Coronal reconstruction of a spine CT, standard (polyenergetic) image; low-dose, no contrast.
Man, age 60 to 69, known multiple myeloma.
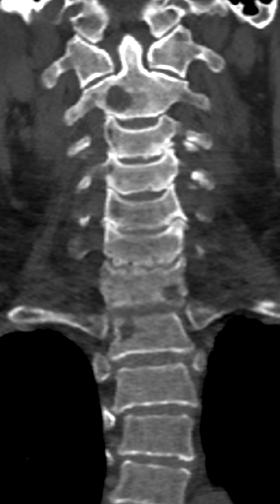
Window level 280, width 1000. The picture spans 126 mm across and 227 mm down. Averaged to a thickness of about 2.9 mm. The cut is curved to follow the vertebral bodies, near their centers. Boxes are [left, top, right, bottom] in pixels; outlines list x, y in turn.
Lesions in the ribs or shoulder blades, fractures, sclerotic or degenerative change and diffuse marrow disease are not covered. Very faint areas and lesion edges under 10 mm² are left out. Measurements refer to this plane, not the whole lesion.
The image shows C1 to T4.
Levels:
C1: [41, 25, 222, 86]; C2: [65, 35, 209, 124]; C3: [67, 115, 212, 158]; C4: [77, 147, 214, 194]; C5: [79, 186, 209, 229]; C6: [70, 219, 203, 265]; C7: [100, 257, 187, 307]; T1: [108, 312, 194, 359]; T2: [113, 363, 196, 412]; T3: [117, 415, 194, 460]; T4: [110, 461, 190, 503]
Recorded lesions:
- Lytic lesion, 12 x 10 mm, outline [111, 87, 120, 87, 129, 94, 131, 101, 128, 107, 113, 108, 106, 102, 106, 97].
- Lytic lesion, 8 x 5 mm, at [111, 201, 122, 216].
- Lytic lesion, 10 x 8 mm, at [163, 284, 179, 302].
- Lytic lesion, 9 x 7 mm, at [119, 321, 135, 338].